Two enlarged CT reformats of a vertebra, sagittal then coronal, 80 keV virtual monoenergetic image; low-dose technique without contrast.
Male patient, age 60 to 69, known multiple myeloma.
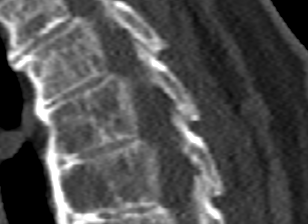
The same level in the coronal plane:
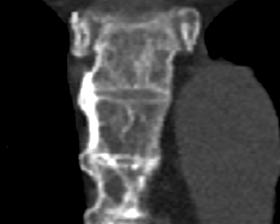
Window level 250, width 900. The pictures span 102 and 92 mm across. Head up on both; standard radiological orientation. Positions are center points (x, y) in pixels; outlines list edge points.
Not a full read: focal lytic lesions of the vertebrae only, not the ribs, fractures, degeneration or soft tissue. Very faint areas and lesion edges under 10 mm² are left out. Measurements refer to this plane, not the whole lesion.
Thoracic spine.
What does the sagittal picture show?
Focal osteolytic lesion, 9 x 4 mm, at center (35, 23). 12 x 9 mm focal osteolytic lesion, at center (75, 138). 17 x 13 mm focal osteolytic lesion, outline (78, 164) (83, 165) (104, 182) (110, 199) (106, 207) (103, 207) (97, 200) (96, 189) (93, 186) (89, 187) (88, 192) (81, 193) (86, 203) (83, 210) (74, 206) (67, 196) (64, 190) (64, 180) (72, 175).
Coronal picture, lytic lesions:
6 x 5 mm focal osteolytic lesion, at center (156, 75). 12 x 5 mm focal osteolytic lesion, seen as 2 separate areas, of which the first was measured, center (114, 139) and center (133, 127). Focal osteolytic lesion, 9 x 6 mm, at center (112, 189).
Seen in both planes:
Sagittal center (87, 187) matches coronal center (112, 189); AP 15 mm, transverse 6 mm, craniocaudal 15 mm.